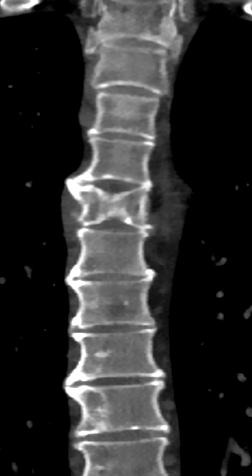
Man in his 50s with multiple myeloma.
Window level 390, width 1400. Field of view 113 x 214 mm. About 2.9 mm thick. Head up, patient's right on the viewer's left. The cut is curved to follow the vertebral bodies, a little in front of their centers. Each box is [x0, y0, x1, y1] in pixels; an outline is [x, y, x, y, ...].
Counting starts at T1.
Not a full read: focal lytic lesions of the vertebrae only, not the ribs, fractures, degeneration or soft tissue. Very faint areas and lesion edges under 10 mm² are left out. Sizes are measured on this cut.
Coronal reconstruction of a spine CT, virtual monoenergetic reconstruction at 40 keV; low-dose, no contrast.
The image shows T1 to T10.
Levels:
T1: [97, 0, 176, 46]; T2: [91, 44, 167, 93]; T3: [90, 92, 158, 138]; T4: [73, 137, 153, 186]; T5: [68, 185, 149, 228]; T6: [69, 229, 152, 277]; T7: [70, 277, 154, 328]; T8: [66, 329, 162, 382]; T9: [66, 380, 167, 435]; T10: [77, 438, 167, 475]
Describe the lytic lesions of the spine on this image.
Lytic lesion, 9 mm, at [86, 203, 98, 220].
Lytic lesion, 10 mm, at [105, 303, 125, 316].